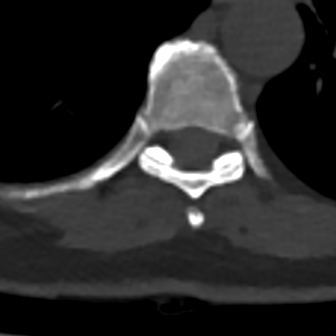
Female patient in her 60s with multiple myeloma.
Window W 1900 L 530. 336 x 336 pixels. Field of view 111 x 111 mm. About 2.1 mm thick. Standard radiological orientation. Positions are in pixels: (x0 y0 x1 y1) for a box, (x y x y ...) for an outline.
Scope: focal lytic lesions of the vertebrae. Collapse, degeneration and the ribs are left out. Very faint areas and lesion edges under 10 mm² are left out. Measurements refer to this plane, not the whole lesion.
Spine CT, axial close-up, 40 keV virtual monoenergetic image; non-contrast, dual-layer spectral CT.
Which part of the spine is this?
Region: thoracic spine.
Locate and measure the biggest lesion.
No focal lytic lesion is marked on this image.